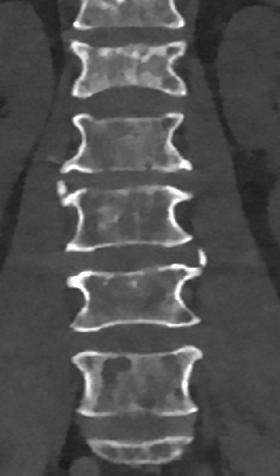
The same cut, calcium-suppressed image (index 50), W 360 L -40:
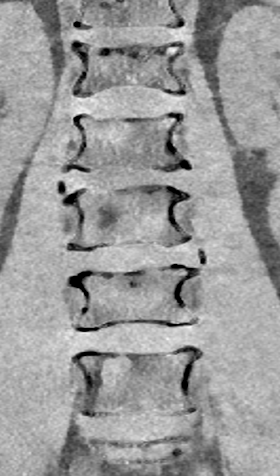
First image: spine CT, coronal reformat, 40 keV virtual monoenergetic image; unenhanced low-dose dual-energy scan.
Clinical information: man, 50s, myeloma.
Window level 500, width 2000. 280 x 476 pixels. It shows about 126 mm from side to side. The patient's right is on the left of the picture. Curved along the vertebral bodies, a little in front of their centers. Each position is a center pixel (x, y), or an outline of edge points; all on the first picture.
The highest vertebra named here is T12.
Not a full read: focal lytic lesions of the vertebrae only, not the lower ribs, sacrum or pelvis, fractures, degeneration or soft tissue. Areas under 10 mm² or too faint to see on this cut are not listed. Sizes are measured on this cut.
Vertebrae in view: T12 to L5.
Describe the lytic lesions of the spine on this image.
6 mm focal lytic lesion, at center (167, 81).
5 mm focal lytic lesion, at center (173, 49).
25 mm focal lytic lesion, in 2 parts (size of the first), outline (82, 120) (87, 120) (91, 123) (90, 132) (93, 135) (102, 135) (110, 124) (123, 123) (125, 127) (131, 128) (130, 131) (121, 133) (118, 137) (111, 138) (115, 146) (105, 147) (102, 150) (113, 157) (115, 162) (113, 165) (104, 169) (100, 166) (100, 160) (93, 159) (93, 152) (86, 141) (87, 133) and center (166, 123).
25 mm focal lytic lesion, in 3 parts (size of the first), outline (84, 194) (110, 194) (109, 197) (113, 199) (112, 201) (104, 201) (94, 210) (98, 216) (98, 221) (96, 223) (98, 237) (103, 240) (112, 241) (90, 244) (85, 242) (82, 238) (84, 235) (82, 228) (84, 225) (84, 212) (80, 201), center (154, 216) and outline (131, 194) (144, 194) (146, 197) (144, 203) (145, 209) (135, 210) (130, 214) (133, 221) (130, 232) (135, 236) (134, 238) (129, 238) (127, 235) (122, 234) (122, 228) (118, 223) (118, 220) (124, 211) (115, 206) (125, 205).
36 mm focal lytic lesion, outline (91, 276) (101, 279) (100, 285) (104, 288) (109, 285) (110, 279) (119, 279) (117, 283) (120, 286) (127, 284) (130, 287) (128, 290) (107, 292) (116, 297) (142, 296) (146, 300) (150, 294) (148, 291) (150, 286) (159, 286) (165, 291) (164, 299) (153, 309) (145, 309) (141, 302) (139, 307) (114, 306) (115, 311) (112, 313) (89, 312) (92, 296) (86, 286) (86, 281).
5 mm focal lytic lesion, at center (186, 316).
28 mm focal lytic lesion, in 2 parts (size of the first), outline (118, 356) (125, 356) (130, 362) (130, 368) (125, 371) (119, 371) (115, 376) (117, 384) (111, 390) (113, 404) (108, 405) (102, 411) (95, 411) (97, 400) (101, 392) (101, 370) (103, 368) (103, 362) and center (89, 362).
21 mm focal lytic lesion, in 2 parts (size of the first), outline (148, 378) (150, 378) (153, 384) (158, 388) (163, 388) (165, 386) (178, 388) (182, 395) (182, 399) (178, 399) (173, 390) (166, 394) (163, 407) (157, 404) (151, 408) (142, 407) (136, 402) (138, 398) (137, 395) (147, 391) (149, 385) (147, 381) and center (170, 367).